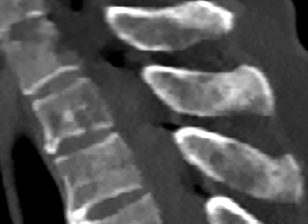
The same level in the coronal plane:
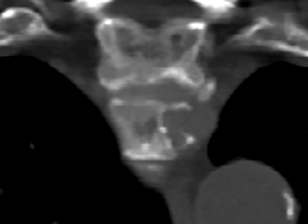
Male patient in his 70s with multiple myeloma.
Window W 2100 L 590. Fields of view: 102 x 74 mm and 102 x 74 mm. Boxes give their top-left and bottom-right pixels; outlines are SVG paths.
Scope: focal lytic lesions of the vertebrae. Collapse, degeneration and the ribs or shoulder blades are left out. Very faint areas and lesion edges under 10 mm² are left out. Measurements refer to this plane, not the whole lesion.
Spine CT, one level in sagittal and coronal reformats, virtual monoenergetic reconstruction at 40 keV; low-dose technique without contrast.
Cervical and thoracic spine.
The pictures are centered on T2. Neighbors in view: C7, T1, T3 and T4.
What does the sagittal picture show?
5 x 3 mm lytic lesion, at x1=50 y1=113 x2=59 y2=128.
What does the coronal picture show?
7 x 4 mm lytic lesion, at x1=139 y1=117 x2=156 y2=134.
10 x 7 mm lytic lesion, at x1=166 y1=109 x2=186 y2=137.
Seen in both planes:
The lesion at x1=50 y1=113 x2=59 y2=128 (sagittal) is the one at x1=139 y1=117 x2=156 y2=134 (coronal): 3 mm front to back, 6 mm side to side, 6 mm tall.